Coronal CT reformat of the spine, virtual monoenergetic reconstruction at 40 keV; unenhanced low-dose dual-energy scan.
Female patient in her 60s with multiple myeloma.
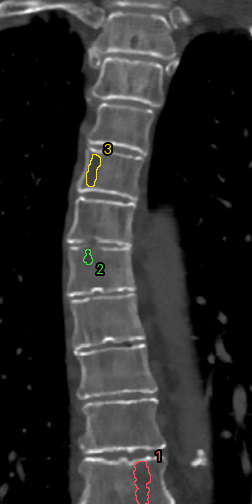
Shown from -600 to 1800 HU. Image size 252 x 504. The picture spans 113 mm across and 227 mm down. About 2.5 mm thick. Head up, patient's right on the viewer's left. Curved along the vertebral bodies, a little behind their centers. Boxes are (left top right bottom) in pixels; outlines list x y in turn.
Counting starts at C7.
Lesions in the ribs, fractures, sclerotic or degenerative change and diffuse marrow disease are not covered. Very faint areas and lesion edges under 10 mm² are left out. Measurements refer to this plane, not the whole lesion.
Levels shown: C7 to T10.
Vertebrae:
C7: (104 0 174 7); T1: (95 11 174 57); T2: (92 57 163 106); T3: (87 104 152 151); T4: (76 149 141 198); T5: (67 198 135 246); T6: (67 247 135 294); T7: (72 293 143 348); T8: (76 345 158 398); T9: (80 399 163 453); T10: (78 457 174 503)
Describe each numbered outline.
1. Focal lytic lesion, partly visible, at (134 462 149 503).
2. Focal lytic lesion, 6 mm, at (84 250 91 263).
3. Focal lytic lesion, 14 mm, at (87 155 99 185).